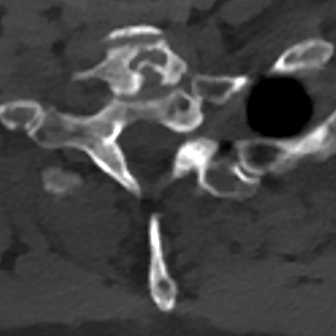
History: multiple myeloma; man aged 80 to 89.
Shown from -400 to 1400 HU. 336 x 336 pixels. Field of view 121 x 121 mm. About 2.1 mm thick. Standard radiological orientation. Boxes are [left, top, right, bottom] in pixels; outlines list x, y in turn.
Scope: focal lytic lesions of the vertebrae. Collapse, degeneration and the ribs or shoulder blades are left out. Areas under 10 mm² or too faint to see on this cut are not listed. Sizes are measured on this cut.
Axial CT of the spine, zoomed in, 40 keV virtual monoenergetic image; unenhanced low-dose dual-energy scan.
Cervical and thoracic spine.
Levels in the slice: C6, C7, T1 and T2.
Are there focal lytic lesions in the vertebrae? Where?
[{"label": "lytic lesion", "size": "14 x 6 mm", "location": "outline [141, 51, 158, 51, 166, 57, 166, 62, 162, 65, 145, 59, 140, 61, 136, 68, 130, 68, 130, 62]"},
{"label": "lytic lesion", "size": "5 x 4 mm", "location": "[178, 98, 188, 109]"}]